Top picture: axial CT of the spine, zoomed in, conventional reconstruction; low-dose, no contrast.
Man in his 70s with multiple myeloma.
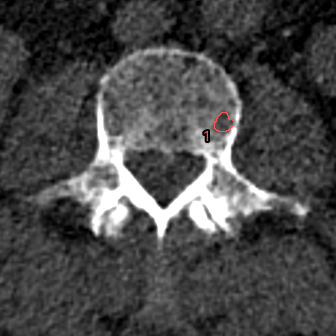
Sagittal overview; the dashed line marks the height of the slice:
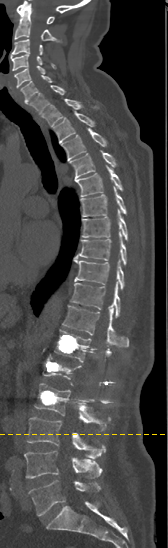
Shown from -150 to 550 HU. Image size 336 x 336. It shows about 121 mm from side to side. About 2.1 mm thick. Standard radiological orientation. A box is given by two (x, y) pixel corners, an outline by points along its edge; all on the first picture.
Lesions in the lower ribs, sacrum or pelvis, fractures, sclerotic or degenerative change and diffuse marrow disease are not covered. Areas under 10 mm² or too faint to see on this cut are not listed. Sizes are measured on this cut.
The slice cuts parts of L2 and L3.
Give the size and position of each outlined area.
1. Osteolytic lesion, 7 by 6 mm, at (215, 113)-(232, 130).